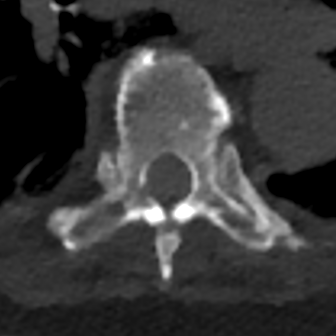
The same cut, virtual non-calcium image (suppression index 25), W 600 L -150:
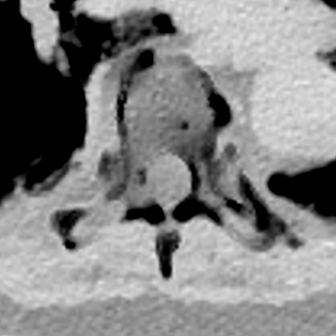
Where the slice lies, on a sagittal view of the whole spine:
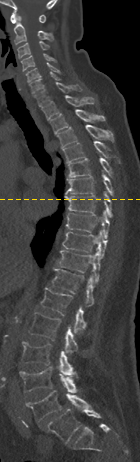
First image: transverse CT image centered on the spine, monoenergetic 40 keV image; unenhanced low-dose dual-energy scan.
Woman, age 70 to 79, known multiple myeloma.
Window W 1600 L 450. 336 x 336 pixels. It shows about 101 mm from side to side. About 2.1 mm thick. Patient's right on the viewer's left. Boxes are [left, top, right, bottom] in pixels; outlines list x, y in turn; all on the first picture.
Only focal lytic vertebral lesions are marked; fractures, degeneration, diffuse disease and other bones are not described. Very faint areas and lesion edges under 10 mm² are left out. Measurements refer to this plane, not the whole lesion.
Levels in the slice: T6 and T7.
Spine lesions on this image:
7 by 5 mm osteolytic lesion, at [125, 94, 145, 112].